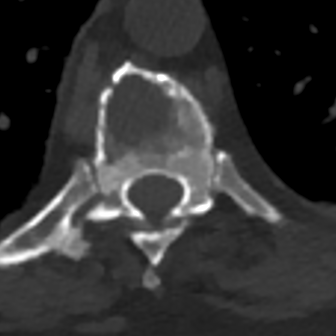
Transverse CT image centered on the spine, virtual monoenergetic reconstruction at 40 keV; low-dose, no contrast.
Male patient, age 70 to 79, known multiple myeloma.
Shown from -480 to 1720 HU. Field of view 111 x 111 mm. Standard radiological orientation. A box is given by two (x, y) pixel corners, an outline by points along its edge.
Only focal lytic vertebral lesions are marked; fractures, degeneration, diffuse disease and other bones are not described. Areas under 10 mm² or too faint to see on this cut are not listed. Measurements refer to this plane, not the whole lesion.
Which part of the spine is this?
Thoracic spine.
The vertebra's cross-section is at (60, 63)-(213, 257).
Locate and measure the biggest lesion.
- 24 x 21 mm lytic lesion, outline (128, 75) (138, 75) (156, 84) (171, 99) (168, 126) (143, 139) (138, 147) (123, 142) (117, 144) (107, 131) (107, 106) (113, 88).